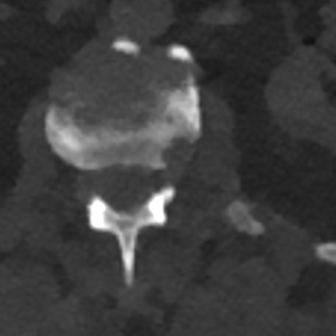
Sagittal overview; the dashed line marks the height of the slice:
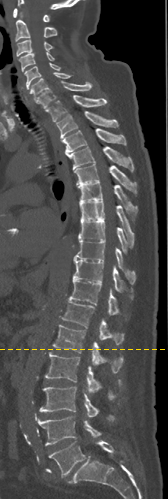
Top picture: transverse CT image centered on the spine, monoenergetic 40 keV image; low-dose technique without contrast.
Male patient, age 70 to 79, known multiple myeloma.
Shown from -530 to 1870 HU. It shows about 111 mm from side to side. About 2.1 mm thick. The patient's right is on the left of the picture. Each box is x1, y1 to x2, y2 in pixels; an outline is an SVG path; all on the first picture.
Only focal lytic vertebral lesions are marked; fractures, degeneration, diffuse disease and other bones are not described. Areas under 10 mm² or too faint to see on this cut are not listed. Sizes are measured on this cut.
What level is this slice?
Levels in the slice: L1 and L2.
Vertebra: x1=45 y1=82 x2=260 y2=281.
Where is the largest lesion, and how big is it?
- 10 by 5 mm focal lytic lesion, outline M174 137H182L185 140L183 147L169 161L163 160L161 156L165 148L172 144Z.